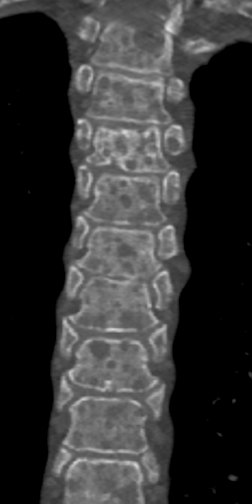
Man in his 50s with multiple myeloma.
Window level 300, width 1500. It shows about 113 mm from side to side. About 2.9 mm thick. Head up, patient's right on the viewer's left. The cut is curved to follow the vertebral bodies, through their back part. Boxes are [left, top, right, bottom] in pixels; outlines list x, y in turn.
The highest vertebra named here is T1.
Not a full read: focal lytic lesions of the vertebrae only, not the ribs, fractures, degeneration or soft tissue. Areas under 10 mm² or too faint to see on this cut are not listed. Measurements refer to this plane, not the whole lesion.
Coronal CT reformat of the spine, conventional image; non-contrast, dual-layer spectral CT.
The image shows T1 to T10.
Recorded lesions:
Osteolytic lesion, partly shown, outline [58, 0, 82, 0, 85, 3, 98, 0, 100, 7, 106, 0, 166, 0, 170, 11, 158, 15, 164, 24, 159, 35, 164, 41, 156, 49, 161, 54, 154, 57, 147, 50, 139, 50, 134, 41, 136, 29, 118, 19, 108, 20, 100, 32, 99, 21, 85, 14, 77, 26, 77, 34, 65, 31, 57, 20, 52, 19, 53, 15, 62, 12, 56, 5]. 11 x 6 mm osteolytic lesion, in 2 parts (size of the first), [98, 77, 122, 90] and [93, 91, 103, 103]. 5 x 3 mm osteolytic lesion, in 2 parts (size of the first), [150, 102, 159, 109] and [147, 89, 154, 97]. Osteolytic lesion, 9 x 4 mm, at [136, 139, 153, 152]. 8 x 5 mm osteolytic lesion, at [139, 187, 152, 200]. Osteolytic lesion, 9 x 6 mm, at [141, 209, 159, 221]. 8 x 5 mm osteolytic lesion, in 3 parts (size of the first), [119, 245, 133, 255], [122, 262, 133, 270] and [106, 237, 120, 241]. Osteolytic lesion, 14 x 6 mm, at [76, 315, 105, 327]. Osteolytic lesion, 11 x 5 mm, at [121, 314, 142, 330]. 9 x 7 mm osteolytic lesion, at [89, 342, 109, 358]. Osteolytic lesion, 4 x 3 mm, at [121, 342, 128, 351]. Osteolytic lesion, 5 x 3 mm, at [132, 381, 143, 388]. 6 x 4 mm osteolytic lesion, at [72, 432, 81, 445]. Osteolytic lesion, 10 x 6 mm, in 2 parts (size of the first), [106, 402, 126, 418] and [136, 409, 146, 415]. Osteolytic lesion, 6 x 5 mm, at [67, 481, 79, 491]. Partly shown osteolytic lesion, at [104, 480, 137, 503].
In all, 16 osteolytic lesions on this image.